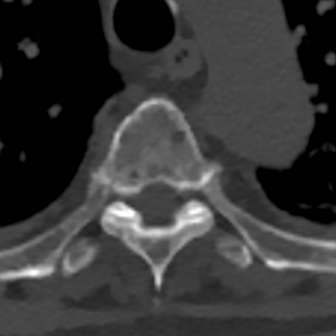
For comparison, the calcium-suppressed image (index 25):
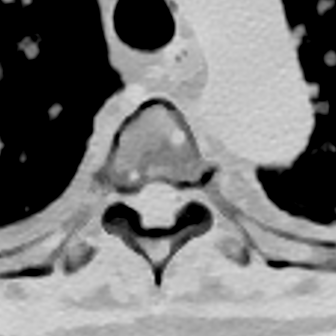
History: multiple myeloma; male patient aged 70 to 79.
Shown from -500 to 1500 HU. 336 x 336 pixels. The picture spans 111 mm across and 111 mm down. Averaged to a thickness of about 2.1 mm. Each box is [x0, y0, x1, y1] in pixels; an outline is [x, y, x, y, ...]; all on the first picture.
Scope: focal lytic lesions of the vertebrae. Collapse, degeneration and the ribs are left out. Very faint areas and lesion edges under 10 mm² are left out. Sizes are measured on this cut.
First image: transverse CT image centered on the spine, virtual monoenergetic reconstruction at 40 keV; low-dose technique without contrast.
Region: thoracic spine.
The slice cuts parts of T4 and T5.
Vertebra: [102, 98, 213, 287].
Lesions:
Focal lytic lesion, 5 mm, at [171, 131, 183, 142].
Total: one focal lytic lesion.